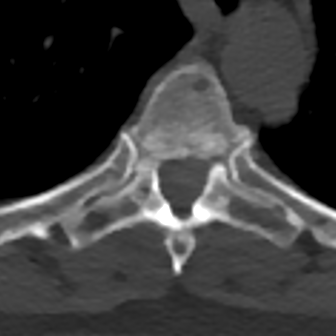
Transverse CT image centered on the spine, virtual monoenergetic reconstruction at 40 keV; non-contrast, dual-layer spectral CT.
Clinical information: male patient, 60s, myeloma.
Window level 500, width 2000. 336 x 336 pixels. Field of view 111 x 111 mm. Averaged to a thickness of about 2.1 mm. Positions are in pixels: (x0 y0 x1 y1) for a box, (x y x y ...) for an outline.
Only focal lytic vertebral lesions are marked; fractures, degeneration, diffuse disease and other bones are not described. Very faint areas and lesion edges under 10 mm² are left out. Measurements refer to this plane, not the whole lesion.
Thoracic spine.
The slice cuts parts of T5 and T6.
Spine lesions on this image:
- 6 x 4 mm lytic lesion, at (192 79 208 90).